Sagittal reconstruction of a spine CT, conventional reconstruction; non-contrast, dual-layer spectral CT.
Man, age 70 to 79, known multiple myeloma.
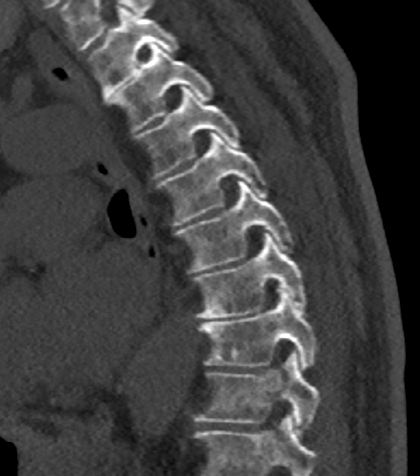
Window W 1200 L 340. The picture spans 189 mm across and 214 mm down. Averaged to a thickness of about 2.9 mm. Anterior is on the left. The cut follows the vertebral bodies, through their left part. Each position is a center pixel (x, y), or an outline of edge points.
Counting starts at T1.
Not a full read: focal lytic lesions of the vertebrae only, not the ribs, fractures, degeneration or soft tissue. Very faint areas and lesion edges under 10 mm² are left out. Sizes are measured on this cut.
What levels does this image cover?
The image shows T1 to T10.
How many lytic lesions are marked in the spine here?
Four focal lytic lesions.
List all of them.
Focal lytic lesion, 6 by 4 mm, at center (116, 76).
Focal lytic lesion, 6 by 5 mm, seen as 2 separate areas, of which the first was measured, center (134, 98) and center (146, 110).
Focal lytic lesion, 6 by 4 mm, at center (170, 155).
Focal lytic lesion, 8 by 5 mm, at center (259, 355).